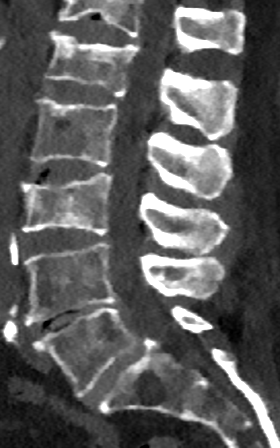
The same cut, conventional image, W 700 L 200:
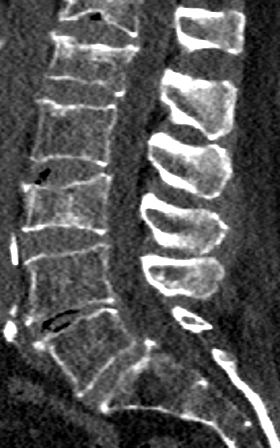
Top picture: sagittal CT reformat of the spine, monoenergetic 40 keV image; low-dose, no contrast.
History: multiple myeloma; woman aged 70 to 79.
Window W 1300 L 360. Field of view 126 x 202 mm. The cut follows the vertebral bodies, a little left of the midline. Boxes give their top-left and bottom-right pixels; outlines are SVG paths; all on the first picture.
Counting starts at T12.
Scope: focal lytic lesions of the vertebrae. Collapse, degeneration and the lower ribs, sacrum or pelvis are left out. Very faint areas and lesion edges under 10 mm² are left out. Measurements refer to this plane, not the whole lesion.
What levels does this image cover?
The image shows T12 to L5.
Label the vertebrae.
T12: x1=59 y1=0 x2=244 y2=52
L1: x1=45 y1=32 x2=236 y2=139
L2: x1=31 y1=98 x2=230 y2=197
L3: x1=22 y1=174 x2=228 y2=251
L4: x1=24 y1=244 x2=223 y2=324
L5: x1=35 y1=308 x2=211 y2=395
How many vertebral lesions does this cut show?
Four lytic lesions.
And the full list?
- Lytic lesion, 6 x 3 mm, at x1=185 y1=105 x2=195 y2=113.
- Lytic lesion, 6 x 3 mm, at x1=56 y1=121 x2=69 y2=127.
- Lytic lesion, 8 x 7 mm, seen as 2 separate areas, of which the first was measured, x1=90 y1=281 x2=106 y2=297 and x1=87 y1=252 x2=100 y2=263.
- Lytic lesion, 13 x 7 mm, at x1=101 y1=313 x2=120 y2=340.